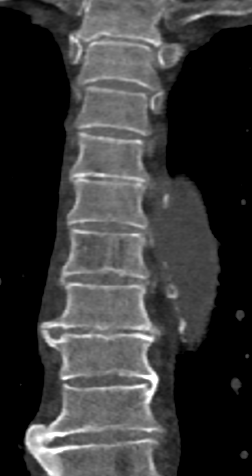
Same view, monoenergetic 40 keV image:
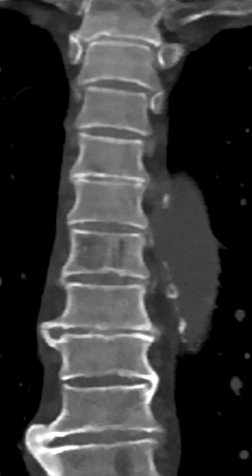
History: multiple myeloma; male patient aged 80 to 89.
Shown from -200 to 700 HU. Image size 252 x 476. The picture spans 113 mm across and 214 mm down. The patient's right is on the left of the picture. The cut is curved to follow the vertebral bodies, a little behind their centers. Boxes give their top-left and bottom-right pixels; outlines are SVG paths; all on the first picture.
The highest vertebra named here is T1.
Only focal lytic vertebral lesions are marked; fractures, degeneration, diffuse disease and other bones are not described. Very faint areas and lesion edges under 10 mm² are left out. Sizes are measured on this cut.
Top picture: coronal reconstruction of a spine CT, conventional image; low-dose, no contrast.
The image shows T1 to T10.
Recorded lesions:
[{"label": "focal lytic lesion", "size": "9 x 7 mm", "location": "x1=79 y1=237 x2=94 y2=254"},
{"label": "focal lytic lesion", "size": "partly shown", "location": "x1=115 y1=450 x2=133 y2=475"}]